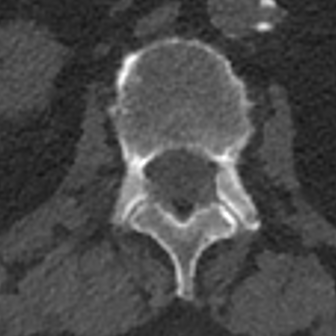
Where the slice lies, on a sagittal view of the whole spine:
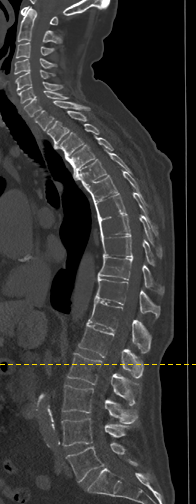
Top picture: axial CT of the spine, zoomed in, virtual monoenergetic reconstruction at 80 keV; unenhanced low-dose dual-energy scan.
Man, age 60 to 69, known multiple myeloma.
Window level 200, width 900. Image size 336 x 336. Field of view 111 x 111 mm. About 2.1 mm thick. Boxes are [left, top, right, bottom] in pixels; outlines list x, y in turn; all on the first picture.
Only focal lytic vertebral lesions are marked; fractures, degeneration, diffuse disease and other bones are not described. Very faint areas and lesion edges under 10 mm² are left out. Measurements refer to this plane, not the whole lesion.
Levels in the slice: L1 and L2.
Vertebra: [110, 37, 260, 229].
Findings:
No lytic lesion was outlined on this cut.